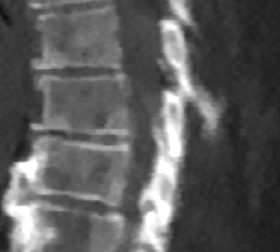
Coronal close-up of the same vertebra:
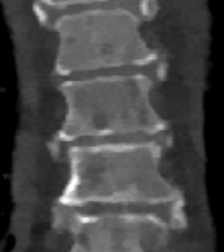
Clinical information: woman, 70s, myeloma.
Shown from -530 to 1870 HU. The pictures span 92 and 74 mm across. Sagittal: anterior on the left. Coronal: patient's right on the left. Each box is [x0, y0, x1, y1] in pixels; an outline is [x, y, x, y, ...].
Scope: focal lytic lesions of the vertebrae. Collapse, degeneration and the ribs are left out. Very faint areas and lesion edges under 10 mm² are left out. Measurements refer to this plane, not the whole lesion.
Spine CT, one level in sagittal and coronal reformats, monoenergetic 40 keV image; unenhanced low-dose dual-energy scan.
Region: thoracic spine.
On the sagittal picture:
0.6 x 0.4 cm focal lytic lesion, at [93, 110, 109, 128].
1.0 x 0.6 cm focal lytic lesion, at [45, 169, 72, 190].
1.2 x 0.6 cm focal lytic lesion, at [87, 153, 109, 184].
Partly shown focal lytic lesion, at [50, 211, 90, 251].
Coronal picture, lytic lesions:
- 0.6 x 0.5 cm focal lytic lesion, at [92, 112, 106, 127].
- 1.2 x 1.0 cm focal lytic lesion, at [81, 154, 114, 189].
- 0.7 x 0.4 cm focal lytic lesion, at [75, 229, 89, 249].
- Partly shown focal lytic lesion, at [140, 229, 162, 251].
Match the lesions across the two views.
The lesion at [93, 110, 109, 128] (sagittal) is the one at [92, 112, 106, 127] (coronal): 5 mm front to back, 5 mm side to side, 6 mm tall.
The lesion at [87, 153, 109, 184] (sagittal) is the one at [81, 154, 114, 189] (coronal): 7 mm front to back, 11 mm side to side, 12 mm tall.